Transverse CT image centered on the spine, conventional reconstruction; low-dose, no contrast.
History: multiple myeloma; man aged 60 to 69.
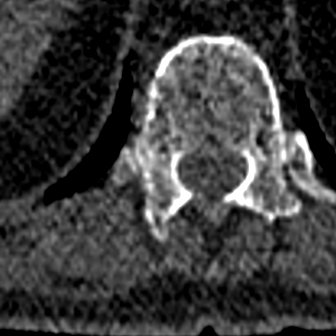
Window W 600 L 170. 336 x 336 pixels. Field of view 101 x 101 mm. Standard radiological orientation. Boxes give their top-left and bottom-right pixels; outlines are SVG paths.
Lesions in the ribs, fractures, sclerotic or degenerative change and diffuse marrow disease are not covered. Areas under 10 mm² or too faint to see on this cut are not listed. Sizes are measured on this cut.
Thoracic spine.
The vertebra's cross-section is at x1=136 y1=37 x2=301 y2=240.
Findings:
Focal osteolytic lesion, 11 by 4 mm, at x1=256 y1=116 x2=271 y2=151.
Summary: one focal osteolytic lesion.